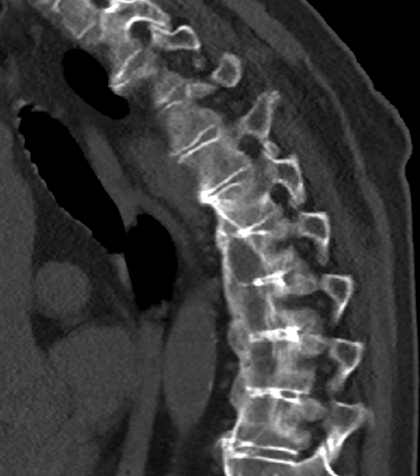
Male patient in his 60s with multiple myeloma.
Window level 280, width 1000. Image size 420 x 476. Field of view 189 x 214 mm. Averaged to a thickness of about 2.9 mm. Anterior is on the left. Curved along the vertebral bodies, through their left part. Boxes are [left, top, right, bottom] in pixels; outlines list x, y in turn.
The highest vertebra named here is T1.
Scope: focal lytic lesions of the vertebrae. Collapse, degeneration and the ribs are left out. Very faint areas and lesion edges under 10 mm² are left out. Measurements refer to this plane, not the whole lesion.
Spine CT, sagittal reformat, standard (polyenergetic) image; unenhanced low-dose dual-energy scan.
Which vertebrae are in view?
Levels shown: T1 to T11.
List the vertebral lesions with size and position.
- 9 x 6 mm osteolytic lesion, at [247, 113, 261, 129].
- 20 x 13 mm osteolytic lesion, in 2 parts (size of the first), [229, 239, 258, 280] and [242, 286, 269, 328].
- 8 x 6 mm osteolytic lesion, at [305, 218, 320, 230].
- 6 x 5 mm osteolytic lesion, at [333, 282, 345, 292].
- 16 x 11 mm osteolytic lesion, at [253, 343, 277, 376].
- 13 x 8 mm osteolytic lesion, at [249, 396, 267, 421].
- Partly shown osteolytic lesion, at [244, 460, 267, 475].